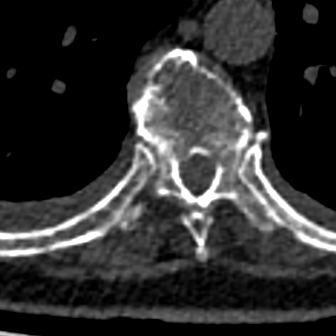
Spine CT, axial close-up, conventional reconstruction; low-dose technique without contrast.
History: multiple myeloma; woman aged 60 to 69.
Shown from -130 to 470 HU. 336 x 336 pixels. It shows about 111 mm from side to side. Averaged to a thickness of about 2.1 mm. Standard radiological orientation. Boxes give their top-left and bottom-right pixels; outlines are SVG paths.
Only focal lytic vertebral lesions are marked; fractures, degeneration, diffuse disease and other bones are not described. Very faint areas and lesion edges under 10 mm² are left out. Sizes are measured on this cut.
Region: thoracic spine.
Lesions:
Osteolytic lesion, 23 x 16 mm, outline M168 61L178 67L188 64L194 72L209 82L198 93L195 102L197 117L185 129L173 125L174 107L167 102L161 92L172 79L166 74L156 79V73Z; mean about 40 HU.